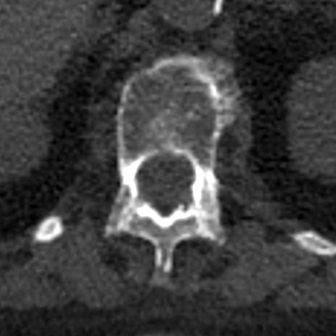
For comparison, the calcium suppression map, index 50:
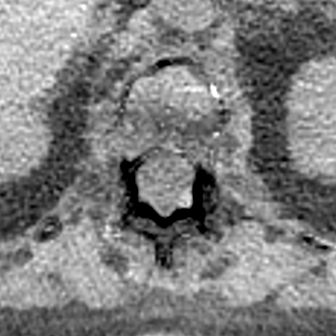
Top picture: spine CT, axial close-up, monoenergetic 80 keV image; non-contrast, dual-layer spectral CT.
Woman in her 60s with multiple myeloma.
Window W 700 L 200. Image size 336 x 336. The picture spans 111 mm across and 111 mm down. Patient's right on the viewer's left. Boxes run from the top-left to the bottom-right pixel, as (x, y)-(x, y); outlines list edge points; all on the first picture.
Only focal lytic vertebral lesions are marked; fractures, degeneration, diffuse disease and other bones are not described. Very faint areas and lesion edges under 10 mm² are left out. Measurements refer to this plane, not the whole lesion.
Thoracic and lumbar spine.
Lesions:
Focal osteolytic lesion, 9 x 5 mm, at (132, 77)-(159, 93).
In all, one focal osteolytic lesion on this image.